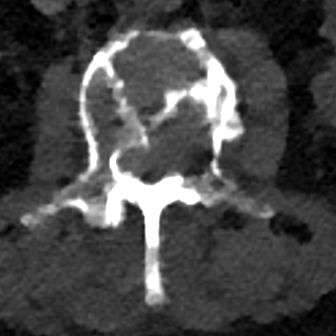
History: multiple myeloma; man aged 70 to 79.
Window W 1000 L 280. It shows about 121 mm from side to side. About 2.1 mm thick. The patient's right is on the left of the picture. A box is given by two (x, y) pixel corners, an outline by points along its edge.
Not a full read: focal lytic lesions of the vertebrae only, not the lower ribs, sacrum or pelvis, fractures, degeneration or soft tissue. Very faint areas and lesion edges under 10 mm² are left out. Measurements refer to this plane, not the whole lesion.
Spine CT, axial close-up, virtual monoenergetic reconstruction at 40 keV; non-contrast, dual-layer spectral CT.
The slice lies in the lumbar spine.
Vertebra: (23, 28)-(272, 301).
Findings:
29 x 11 mm lytic lesion, at (86, 85)-(122, 163). Lytic lesion, 33 x 27 mm, seen as 2 separate areas, of which the first was measured, outline (139, 36) (151, 36) (158, 42) (176, 39) (192, 52) (204, 70) (199, 79) (181, 79) (174, 86) (165, 87) (163, 105) (154, 114) (139, 114) (129, 105) (124, 94) (125, 82) (113, 67) (116, 53) and (148, 100)-(209, 149).
Summary: two lytic lesions. The largest measures 33 x 27 mm.